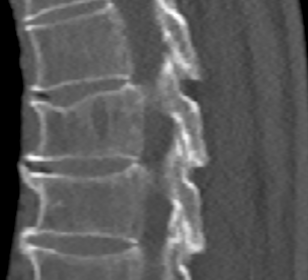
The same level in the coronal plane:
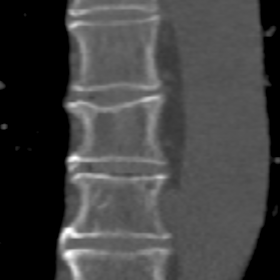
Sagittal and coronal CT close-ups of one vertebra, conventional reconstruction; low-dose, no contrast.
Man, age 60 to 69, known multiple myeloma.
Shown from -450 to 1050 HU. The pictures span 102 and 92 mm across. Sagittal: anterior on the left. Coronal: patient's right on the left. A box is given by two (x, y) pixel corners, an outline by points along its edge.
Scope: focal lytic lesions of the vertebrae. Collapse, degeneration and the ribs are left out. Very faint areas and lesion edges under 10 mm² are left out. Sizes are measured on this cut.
Region: thoracic spine.
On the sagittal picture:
Osteolytic lesion, 7 x 3 mm, at (40, 33)-(48, 54).
Osteolytic lesion, 13 x 7 mm, at (49, 112)-(69, 150); attenuation near 40 HU.
Osteolytic lesion, 11 x 5 mm, at (91, 105)-(107, 138); attenuation near 40 HU.
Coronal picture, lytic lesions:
Osteolytic lesion, 13 x 6 mm, at (95, 113)-(114, 152); attenuation near 50 HU.
Osteolytic lesion, 7 x 4 mm, at (121, 207)-(132, 225).
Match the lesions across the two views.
Sagittal (49, 112)-(69, 150) matches coronal (95, 113)-(114, 152); AP 7 mm, transverse 6 mm, craniocaudal 13 mm.